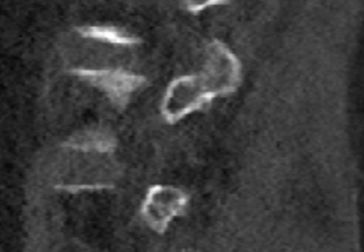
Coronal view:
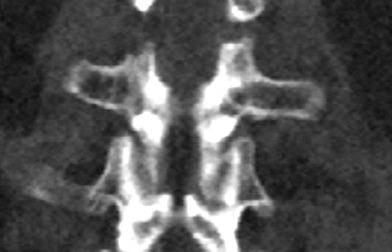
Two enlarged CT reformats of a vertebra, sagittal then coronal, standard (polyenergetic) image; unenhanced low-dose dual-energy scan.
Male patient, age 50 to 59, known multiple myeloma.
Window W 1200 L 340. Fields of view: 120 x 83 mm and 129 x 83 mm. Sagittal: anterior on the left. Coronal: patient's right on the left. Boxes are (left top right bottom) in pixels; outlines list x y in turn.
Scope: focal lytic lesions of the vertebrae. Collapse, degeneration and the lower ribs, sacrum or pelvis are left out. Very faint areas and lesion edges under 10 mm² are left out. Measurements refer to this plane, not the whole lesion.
The pictures show the lumbar spine.
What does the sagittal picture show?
10 by 6 mm lytic lesion, outline (179 87 187 87 195 92 181 107 171 111 168 105 173 93).
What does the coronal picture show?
- 4 by 3 mm lytic lesion, at (235 93 245 103).
- 15 by 7 mm lytic lesion, outline (261 87 289 90 300 103 297 106 285 105 281 108 265 106 255 95).
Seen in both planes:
The lesion at (168 87 195 111) (sagittal) is the one at (255 87 300 108) (coronal): 9 mm front to back, 15 mm side to side, 8 mm tall.